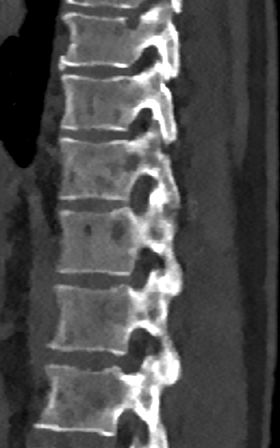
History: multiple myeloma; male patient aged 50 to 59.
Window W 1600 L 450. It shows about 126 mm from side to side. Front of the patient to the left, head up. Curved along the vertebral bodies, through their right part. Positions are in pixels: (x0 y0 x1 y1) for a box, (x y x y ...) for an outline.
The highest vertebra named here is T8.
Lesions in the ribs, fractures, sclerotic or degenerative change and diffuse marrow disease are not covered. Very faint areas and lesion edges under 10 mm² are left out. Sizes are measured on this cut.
Sagittal CT reformat of the spine, monoenergetic 40 keV image; low-dose technique without contrast.
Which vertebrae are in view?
The image shows T8 to L2.
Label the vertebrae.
T8: (67 0 181 12); T9: (61 2 177 79); T10: (61 62 177 143); T11: (59 129 179 207); T12: (57 190 181 293); L1: (48 271 179 383); L2: (35 356 167 447)
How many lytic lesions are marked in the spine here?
Seven focal osteolytic lesions.
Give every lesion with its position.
- Focal osteolytic lesion, 7 x 6 mm, at (126 16 138 29).
- Focal osteolytic lesion, 5 x 2 mm, at (70 171 75 181).
- Focal osteolytic lesion, 6 x 3 mm, at (96 178 109 185).
- Focal osteolytic lesion, 16 x 7 mm, outline (128 155 136 155 140 157 142 161 135 169 129 171 120 165 112 175 111 169 107 167 107 164 117 163 123 165 126 162 126 157).
- Focal osteolytic lesion, 5 x 2 mm, at (85 225 90 235).
- Focal osteolytic lesion, 9 x 6 mm, at (111 220 123 240).
- Focal osteolytic lesion, 10 x 7 mm, at (87 392 105 408).